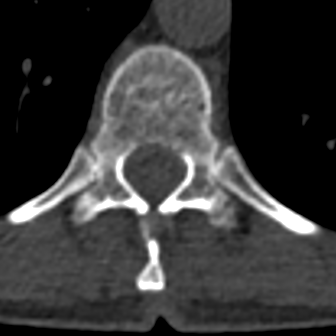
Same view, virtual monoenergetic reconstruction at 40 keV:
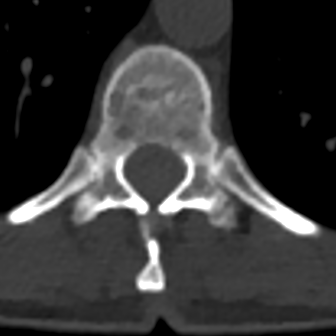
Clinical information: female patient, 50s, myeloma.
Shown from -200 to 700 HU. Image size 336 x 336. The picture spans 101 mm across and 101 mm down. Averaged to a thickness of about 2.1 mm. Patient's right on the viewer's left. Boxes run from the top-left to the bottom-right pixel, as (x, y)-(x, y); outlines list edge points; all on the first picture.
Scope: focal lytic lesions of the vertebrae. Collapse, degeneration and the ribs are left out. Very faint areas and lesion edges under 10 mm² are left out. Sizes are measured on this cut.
First image: transverse CT image centered on the spine, conventional image; unenhanced low-dose dual-energy scan.
The slice lies in the thoracic spine.
Levels in the slice: T10 and T11.
Vertebra: (74, 45)-(233, 227).
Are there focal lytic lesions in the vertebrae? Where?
Focal lytic lesion, 6 by 4 mm, at (110, 91)-(122, 111). Focal lytic lesion, 5 by 4 mm, at (117, 125)-(132, 138). 6 by 4 mm focal lytic lesion, at (137, 88)-(155, 100).
In all, three focal lytic lesions on this image.